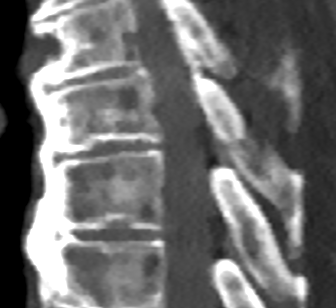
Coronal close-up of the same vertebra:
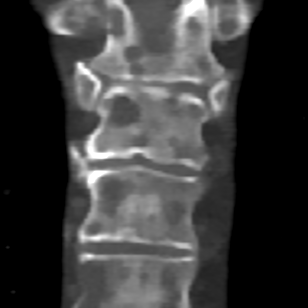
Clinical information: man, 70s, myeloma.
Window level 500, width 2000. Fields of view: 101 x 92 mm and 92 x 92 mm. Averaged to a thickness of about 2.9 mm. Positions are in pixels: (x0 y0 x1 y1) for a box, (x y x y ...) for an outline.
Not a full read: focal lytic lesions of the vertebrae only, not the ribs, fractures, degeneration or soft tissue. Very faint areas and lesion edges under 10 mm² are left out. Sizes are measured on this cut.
Two enlarged CT reformats of a vertebra, sagittal then coronal, virtual monoenergetic reconstruction at 40 keV; unenhanced low-dose dual-energy scan.
Thoracic spine.
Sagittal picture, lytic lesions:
Osteolytic lesion, 5 x 4 mm, at (89 27 105 40).
Osteolytic lesion, 5 x 5 mm, at (122 33 137 49).
Osteolytic lesion, 7 x 6 mm, seen as 2 separate areas, of which the first was measured, (119 87 137 109) and (116 121 143 132).
Osteolytic lesion, 16 x 6 mm, at (69 167 91 221).
Osteolytic lesion, 5 x 4 mm, at (141 203 153 220).
Osteolytic lesion, 7 x 4 mm, at (145 255 157 275).
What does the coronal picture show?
- Osteolytic lesion, 4 x 4 mm, at (125 47 139 61).
- Osteolytic lesion, 10 x 9 mm, seen as 2 separate areas, of which the first was measured, (107 95 139 126) and (132 129 157 146).
- Osteolytic lesion, 12 x 7 mm, at (101 177 125 216).
- Osteolytic lesion, 7 x 5 mm, at (166 201 184 224).
- Osteolytic lesion, partly visible, at (78 261 112 307).
- Osteolytic lesion, partly visible, outline (164 269 173 276 174 287 180 295 174 307 162 307 169 298 169 294 159 282).
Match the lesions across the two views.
The lesion at (122 33 137 49) (sagittal) is the one at (125 47 139 61) (coronal): 5 mm front to back, 4 mm side to side, 5 mm tall.